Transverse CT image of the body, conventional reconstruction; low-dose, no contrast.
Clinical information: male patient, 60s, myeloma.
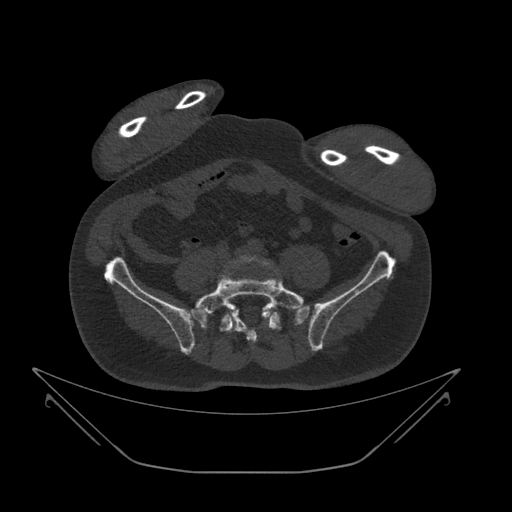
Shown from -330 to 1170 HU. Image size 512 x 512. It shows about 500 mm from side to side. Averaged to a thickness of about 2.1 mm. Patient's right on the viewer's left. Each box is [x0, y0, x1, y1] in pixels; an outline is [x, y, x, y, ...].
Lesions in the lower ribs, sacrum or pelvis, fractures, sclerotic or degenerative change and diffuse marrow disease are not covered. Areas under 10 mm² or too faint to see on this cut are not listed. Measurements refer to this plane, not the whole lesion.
Lumbar spine.
This is L5.
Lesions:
No focal lytic lesion is marked on this image.